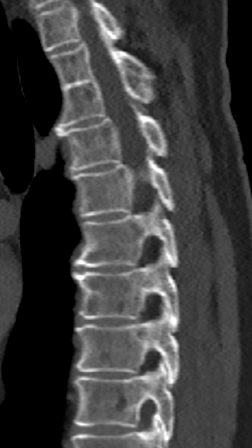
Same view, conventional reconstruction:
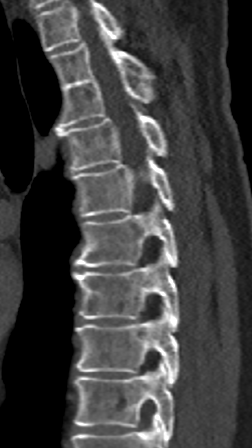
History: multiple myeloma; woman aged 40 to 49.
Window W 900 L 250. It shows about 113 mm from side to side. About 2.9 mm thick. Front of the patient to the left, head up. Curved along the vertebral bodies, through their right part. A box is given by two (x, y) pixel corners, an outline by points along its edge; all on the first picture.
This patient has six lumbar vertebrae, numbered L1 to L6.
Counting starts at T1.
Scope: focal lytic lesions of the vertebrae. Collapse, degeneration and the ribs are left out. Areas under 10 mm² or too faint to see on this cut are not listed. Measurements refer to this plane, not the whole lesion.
Top picture: spine CT, sagittal reformat, virtual monoenergetic reconstruction at 80 keV; non-contrast, dual-layer spectral CT.
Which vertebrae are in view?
Vertebrae in view: T1 to T11.
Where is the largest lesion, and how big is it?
9 x 5 mm osteolytic lesion, at (115, 393)-(126, 411).
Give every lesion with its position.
- 5 x 2 mm osteolytic lesion, at (45, 19)-(50, 28).
- 5 x 3 mm osteolytic lesion, at (84, 89)-(91, 99).
- 4 x 4 mm osteolytic lesion, at (101, 128)-(109, 136).
- 5 x 3 mm osteolytic lesion, at (132, 224)-(139, 233).
- 6 x 4 mm osteolytic lesion, at (88, 300)-(96, 310).
- 5 x 4 mm osteolytic lesion, at (116, 303)-(124, 313).
- 6 x 3 mm osteolytic lesion, at (99, 351)-(111, 357).
- 9 x 5 mm osteolytic lesion, at (115, 393)-(126, 411).